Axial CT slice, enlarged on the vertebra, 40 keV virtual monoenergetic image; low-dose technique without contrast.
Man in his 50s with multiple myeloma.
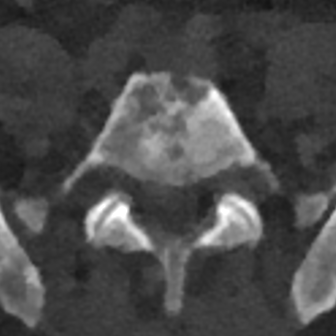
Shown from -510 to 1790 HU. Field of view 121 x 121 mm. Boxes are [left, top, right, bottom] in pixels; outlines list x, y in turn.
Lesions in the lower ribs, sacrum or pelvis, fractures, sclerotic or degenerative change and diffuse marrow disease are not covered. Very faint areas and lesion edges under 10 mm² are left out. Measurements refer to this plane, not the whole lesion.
The slice lies in the lumbar spine.
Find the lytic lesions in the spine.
[{"label": "focal lytic lesion", "size": "13 x 9 mm", "location": "in 3 parts (size of the first), outline [145, 85, 153, 87, 155, 92, 150, 102, 160, 108, 155, 114, 150, 114, 140, 120, 138, 119, 140, 102, 138, 96, 132, 93, 136, 88], outline [175, 77, 183, 78, 196, 88, 203, 88, 204, 95, 196, 103, 190, 103, 187, 100, 186, 92, 179, 92, 176, 89, 173, 83] and [170, 115, 183, 133]"},
{"label": "focal lytic lesion", "size": "6 x 5 mm", "location": "[169, 145, 183, 159]"}]